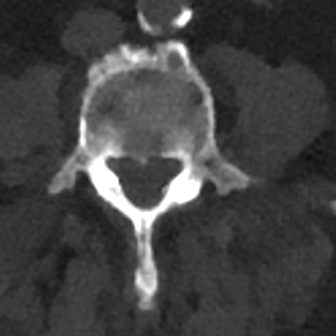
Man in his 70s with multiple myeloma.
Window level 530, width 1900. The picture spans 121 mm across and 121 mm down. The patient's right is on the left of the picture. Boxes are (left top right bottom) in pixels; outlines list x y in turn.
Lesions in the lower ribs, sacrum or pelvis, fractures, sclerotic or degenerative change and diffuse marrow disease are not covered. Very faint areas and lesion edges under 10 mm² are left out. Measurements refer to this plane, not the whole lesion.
Axial CT slice, enlarged on the vertebra, monoenergetic 40 keV image; low-dose technique without contrast.
The slice lies in the lumbar spine.
Vertebra: (48 41 250 306).
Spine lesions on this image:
7 by 6 mm focal lytic lesion, at (97 97 115 115). 9 by 5 mm focal lytic lesion, at (188 83 202 105).
In all, two focal lytic lesions on this image. The largest measures 9 by 5 mm.